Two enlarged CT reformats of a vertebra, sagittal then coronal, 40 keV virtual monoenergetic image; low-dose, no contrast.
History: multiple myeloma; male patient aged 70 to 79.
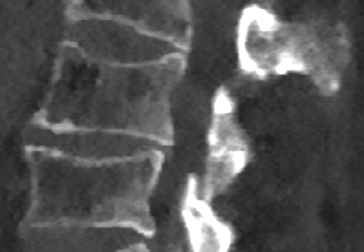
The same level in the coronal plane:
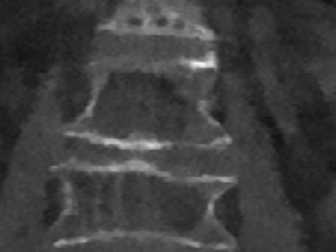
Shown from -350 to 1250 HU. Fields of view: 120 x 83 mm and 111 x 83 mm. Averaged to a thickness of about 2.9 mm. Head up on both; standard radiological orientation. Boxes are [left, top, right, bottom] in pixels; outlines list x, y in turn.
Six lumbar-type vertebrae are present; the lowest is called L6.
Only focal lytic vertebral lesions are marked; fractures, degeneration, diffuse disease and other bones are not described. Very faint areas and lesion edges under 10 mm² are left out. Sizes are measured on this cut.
The pictures show the lumbar spine.
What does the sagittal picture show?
Partly visible focal lytic lesion, at [80, 0, 98, 8]. Focal lytic lesion, 12 mm, outline [81, 63, 86, 64, 88, 68, 95, 65, 98, 76, 95, 82, 77, 83, 71, 90, 67, 84, 73, 75, 72, 67, 78, 67]. Focal lytic lesion, 22 mm, outline [50, 160, 80, 168, 83, 173, 89, 175, 91, 182, 86, 192, 89, 211, 82, 209, 77, 197, 69, 200, 65, 189, 54, 194, 41, 192, 41, 167, 44, 162].
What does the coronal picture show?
8 mm focal lytic lesion, at [155, 77, 174, 98]. 29 mm focal lytic lesion, seen as 2 separate areas, of which the first was measured, outline [127, 173, 134, 173, 141, 179, 156, 177, 182, 190, 185, 187, 197, 188, 204, 200, 200, 220, 192, 230, 183, 233, 177, 231, 158, 202, 160, 193, 152, 193, 146, 182, 139, 187, 142, 200, 136, 205, 138, 224, 129, 228, 122, 207, 122, 186] and outline [77, 172, 91, 177, 98, 176, 105, 180, 112, 178, 110, 185, 112, 192, 109, 199, 105, 201, 109, 211, 102, 212, 99, 205, 104, 201, 95, 195, 90, 201, 92, 205, 90, 216, 94, 229, 89, 228, 86, 219, 82, 218, 75, 236, 59, 238, 57, 235, 65, 219, 81, 212, 75, 202, 76, 196, 72, 189, 74, 187, 72, 175].
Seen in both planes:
The lesion at [67, 63, 98, 90] (sagittal) is the one at [155, 77, 174, 98] (coronal): 10 mm front to back, 6 mm side to side, 9 mm tall.